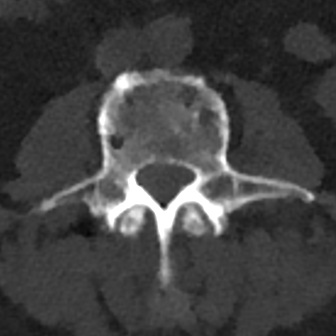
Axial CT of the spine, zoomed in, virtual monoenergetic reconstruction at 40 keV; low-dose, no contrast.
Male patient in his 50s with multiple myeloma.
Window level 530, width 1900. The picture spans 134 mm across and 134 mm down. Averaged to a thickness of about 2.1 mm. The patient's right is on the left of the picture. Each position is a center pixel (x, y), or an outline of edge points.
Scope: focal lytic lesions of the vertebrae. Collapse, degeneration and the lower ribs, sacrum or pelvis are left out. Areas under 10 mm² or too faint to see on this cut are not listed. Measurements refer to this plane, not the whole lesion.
Region: lumbar spine.
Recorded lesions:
6 x 5 mm osteolytic lesion, at center (116, 141). Osteolytic lesion, 5 x 4 mm, at center (173, 147). Osteolytic lesion, 9 x 7 mm, seen as 2 separate areas, of which the first was measured, center (187, 96) and center (207, 117).
Summary: three osteolytic lesions. Largest: 9 x 7 mm.